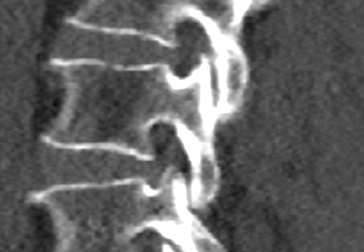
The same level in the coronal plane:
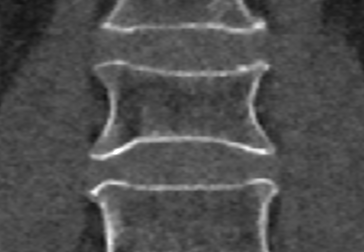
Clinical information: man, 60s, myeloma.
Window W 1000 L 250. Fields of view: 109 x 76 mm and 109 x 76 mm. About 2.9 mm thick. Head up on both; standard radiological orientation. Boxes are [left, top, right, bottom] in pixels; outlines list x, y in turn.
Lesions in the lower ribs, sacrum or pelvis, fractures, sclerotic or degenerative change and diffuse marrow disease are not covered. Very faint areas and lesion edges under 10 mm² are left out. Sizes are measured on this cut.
Sagittal and coronal CT close-ups of one vertebra, conventional reconstruction; low-dose, no contrast.
The pictures show the lumbar spine.
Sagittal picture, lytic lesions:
Osteolytic lesion, partly visible, at [140, 0, 161, 10]. Osteolytic lesion, 17 by 11 mm, outline [102, 84, 130, 101, 132, 109, 132, 115, 126, 120, 125, 126, 117, 131, 116, 137, 104, 140, 98, 138, 98, 120, 103, 113, 95, 104, 95, 96].
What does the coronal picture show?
17 by 8 mm osteolytic lesion, outline [125, 83, 138, 89, 141, 95, 138, 99, 144, 101, 136, 106, 139, 111, 139, 133, 131, 139, 121, 139, 124, 126, 117, 116, 117, 102]. 4 by 3 mm osteolytic lesion, at [243, 233, 255, 243].
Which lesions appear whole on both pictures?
The lesion at [95, 84, 132, 140] (sagittal) is the one at [117, 83, 144, 139] (coronal): 11 mm front to back, 8 mm side to side, 17 mm tall.